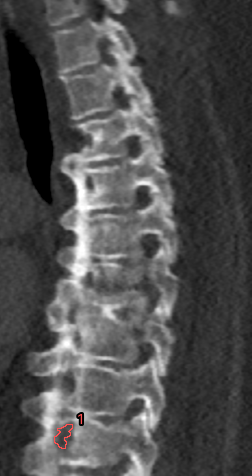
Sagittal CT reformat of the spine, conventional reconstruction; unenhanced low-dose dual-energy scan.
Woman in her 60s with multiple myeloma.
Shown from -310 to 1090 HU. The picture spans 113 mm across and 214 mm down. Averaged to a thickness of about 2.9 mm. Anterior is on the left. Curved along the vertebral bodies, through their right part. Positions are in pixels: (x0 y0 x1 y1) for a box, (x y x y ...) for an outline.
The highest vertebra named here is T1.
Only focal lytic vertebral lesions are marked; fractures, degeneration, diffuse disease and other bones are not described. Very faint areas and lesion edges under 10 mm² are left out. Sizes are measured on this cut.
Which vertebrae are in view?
Levels shown: T1 to T11.
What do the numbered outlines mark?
1. 11 x 6 mm osteolytic lesion, at (55 425 71 447).